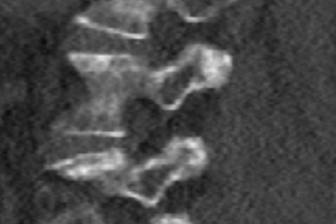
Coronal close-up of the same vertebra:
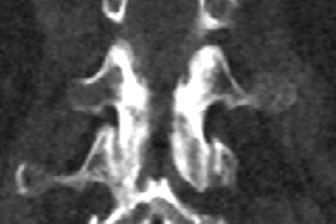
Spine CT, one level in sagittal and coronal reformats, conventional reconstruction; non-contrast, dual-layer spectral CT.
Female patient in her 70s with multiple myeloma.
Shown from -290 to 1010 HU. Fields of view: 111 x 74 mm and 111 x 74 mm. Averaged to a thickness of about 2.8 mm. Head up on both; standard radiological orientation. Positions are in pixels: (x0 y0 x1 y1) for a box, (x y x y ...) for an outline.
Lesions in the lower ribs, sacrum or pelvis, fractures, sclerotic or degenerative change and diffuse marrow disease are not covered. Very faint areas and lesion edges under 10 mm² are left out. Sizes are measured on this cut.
The pictures show the lumbar spine.
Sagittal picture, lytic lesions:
- Lytic lesion, 7 x 4 mm, at (176 66 192 82).
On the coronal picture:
- Lytic lesion, 6 x 4 mm, at (218 71 231 89).
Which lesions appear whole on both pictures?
Sagittal (176 66 192 82) matches coronal (218 71 231 89); AP 5 mm, transverse 4 mm, craniocaudal 6 mm.